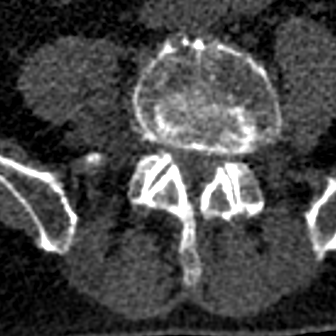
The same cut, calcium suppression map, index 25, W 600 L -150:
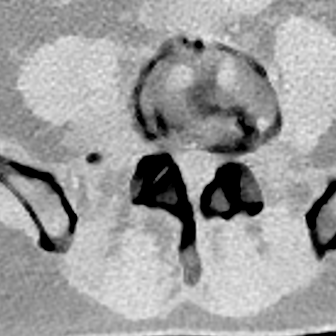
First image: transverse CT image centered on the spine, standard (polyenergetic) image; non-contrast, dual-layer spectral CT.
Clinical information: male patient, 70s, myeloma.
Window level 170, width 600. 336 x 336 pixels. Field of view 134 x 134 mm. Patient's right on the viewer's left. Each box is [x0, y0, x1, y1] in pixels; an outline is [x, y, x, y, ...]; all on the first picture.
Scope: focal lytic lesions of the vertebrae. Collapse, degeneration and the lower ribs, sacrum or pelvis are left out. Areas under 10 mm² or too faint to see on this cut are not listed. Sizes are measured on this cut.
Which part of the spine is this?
Region: lumbar spine.
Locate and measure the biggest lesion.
Focal lytic lesion, 14 mm, seen as 2 separate areas, of which the first was measured, [216, 58, 236, 91] and [257, 114, 269, 130]; about 40 HU inside.
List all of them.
- Focal lytic lesion, 12 mm, at [166, 63, 192, 91]; about 40 HU inside.
- Focal lytic lesion, 14 mm, seen as 2 separate areas, of which the first was measured, [216, 58, 236, 91] and [257, 114, 269, 130]; about 40 HU inside.